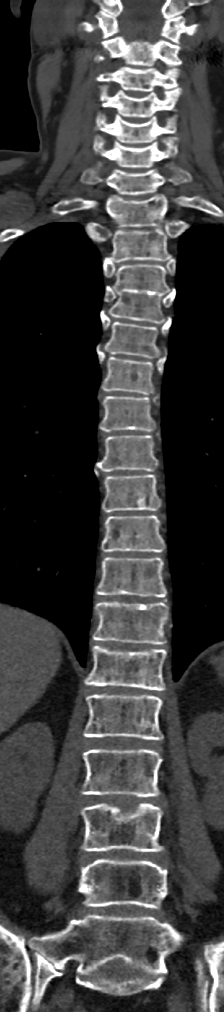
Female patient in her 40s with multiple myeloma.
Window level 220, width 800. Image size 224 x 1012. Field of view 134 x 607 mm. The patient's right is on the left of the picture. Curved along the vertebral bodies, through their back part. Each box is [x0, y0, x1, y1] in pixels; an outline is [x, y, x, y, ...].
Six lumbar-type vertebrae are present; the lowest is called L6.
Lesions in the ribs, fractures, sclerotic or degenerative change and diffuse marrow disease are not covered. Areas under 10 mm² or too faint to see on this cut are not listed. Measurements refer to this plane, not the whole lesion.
Spine CT, coronal reformat, conventional reconstruction; non-contrast, dual-layer spectral CT.
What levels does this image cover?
Levels shown: C1 to L6.
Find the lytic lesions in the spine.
Osteolytic lesion, 6 mm, at [141, 80, 148, 88].
Osteolytic lesion, 4 mm, at [144, 101, 149, 106].
Osteolytic lesion, 5 mm, at [133, 128, 137, 135].
Osteolytic lesion, 10 mm, at [128, 187, 143, 190].
Osteolytic lesion, 7 mm, at [149, 201, 160, 206].
Osteolytic lesion, 6 mm, at [148, 233, 156, 240].
Osteolytic lesion, 5 mm, at [123, 297, 130, 304].
Osteolytic lesion, 6 mm, at [117, 329, 126, 333].
Osteolytic lesion, 4 mm, at [131, 374, 137, 380].
Osteolytic lesion, 6 mm, at [112, 458, 120, 466].
Osteolytic lesion, 7 mm, seen as 2 separate areas, of which the first was measured, [144, 482, 151, 493] and [144, 495, 148, 503].
Osteolytic lesion, 8 mm, at [112, 527, 119, 539].
Osteolytic lesion, 7 mm, at [131, 570, 136, 581].
Osteolytic lesion, 6 mm, at [146, 568, 154, 575].
Osteolytic lesion, 6 mm, at [120, 713, 125, 721].
Osteolytic lesion, 4 mm, at [121, 760, 125, 766].
Osteolytic lesion, 7 mm, at [145, 765, 151, 776].
Osteolytic lesion, 7 mm, at [92, 819, 98, 829].
Osteolytic lesion, 5 mm, at [94, 874, 101, 882].
Osteolytic lesion, 14 mm, at [128, 876, 140, 898].
Osteolytic lesion, 14 mm, at [60, 937, 82, 951].
Osteolytic lesion, 9 mm, at [146, 948, 156, 961].